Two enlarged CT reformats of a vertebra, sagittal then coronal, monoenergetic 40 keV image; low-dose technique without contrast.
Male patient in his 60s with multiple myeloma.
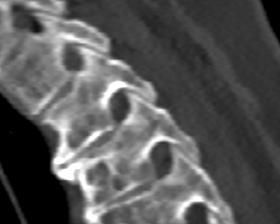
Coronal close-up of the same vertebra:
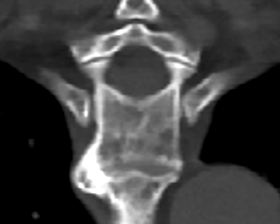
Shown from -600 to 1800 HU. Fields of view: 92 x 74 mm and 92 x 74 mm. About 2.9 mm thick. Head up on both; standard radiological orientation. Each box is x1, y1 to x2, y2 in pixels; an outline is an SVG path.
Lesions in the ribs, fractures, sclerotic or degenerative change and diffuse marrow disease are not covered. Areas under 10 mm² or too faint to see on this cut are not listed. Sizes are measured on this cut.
Region: thoracic spine.
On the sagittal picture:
- Focal lytic lesion, 13 by 4 mm, outline M89 115L94 116V123L88 134L76 146L70 145L69 138L72 139L74 131L85 125Z.
- Focal lytic lesion, 13 by 7 mm, outline M100 163H103L109 172L106 176V194L101 201H97L95 198L104 187L99 184L101 179L99 175L96 174L91 179L89 173L93 172Z.
- Focal lytic lesion, partly visible, at x1=104 y1=212 x2=112 y2=223.
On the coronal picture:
- Focal lytic lesion, 10 by 5 mm, at x1=99 y1=138 x2=124 y2=158.
- Focal lytic lesion, 10 by 4 mm, at x1=156 y1=130 x2=172 y2=154.
- Focal lytic lesion, 7 by 4 mm, at x1=141 y1=182 x2=157 y2=199.
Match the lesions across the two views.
Sagittal x1=68 y1=115 x2=94 y2=146 matches coronal x1=99 y1=138 x2=124 y2=158.